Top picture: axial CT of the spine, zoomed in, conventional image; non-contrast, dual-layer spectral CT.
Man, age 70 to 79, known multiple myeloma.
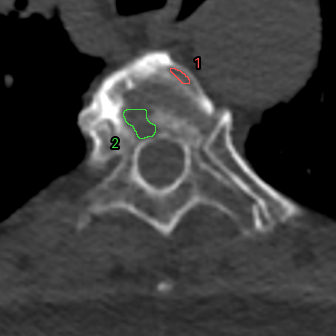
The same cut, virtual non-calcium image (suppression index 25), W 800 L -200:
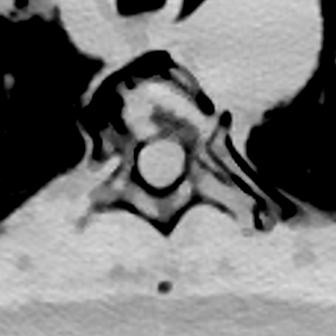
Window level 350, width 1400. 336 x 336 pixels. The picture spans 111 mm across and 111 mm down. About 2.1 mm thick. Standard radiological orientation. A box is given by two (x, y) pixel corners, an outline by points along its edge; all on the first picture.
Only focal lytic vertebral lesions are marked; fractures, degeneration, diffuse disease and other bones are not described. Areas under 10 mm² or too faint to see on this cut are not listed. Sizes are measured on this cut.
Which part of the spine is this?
The slice lies in the thoracic spine.
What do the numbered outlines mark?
1. 7 x 2 mm osteolytic lesion, at (171, 69)-(188, 82).
2. 12 x 7 mm osteolytic lesion, at (124, 110)-(154, 137); about 60 HU inside.